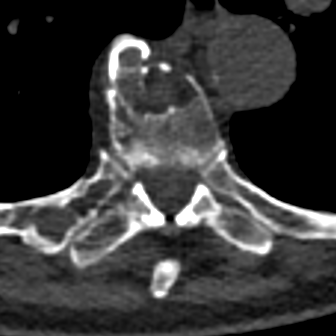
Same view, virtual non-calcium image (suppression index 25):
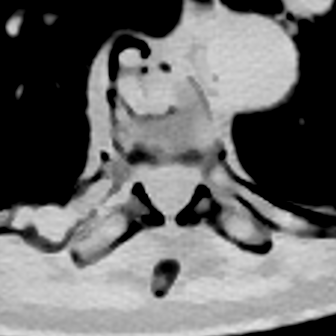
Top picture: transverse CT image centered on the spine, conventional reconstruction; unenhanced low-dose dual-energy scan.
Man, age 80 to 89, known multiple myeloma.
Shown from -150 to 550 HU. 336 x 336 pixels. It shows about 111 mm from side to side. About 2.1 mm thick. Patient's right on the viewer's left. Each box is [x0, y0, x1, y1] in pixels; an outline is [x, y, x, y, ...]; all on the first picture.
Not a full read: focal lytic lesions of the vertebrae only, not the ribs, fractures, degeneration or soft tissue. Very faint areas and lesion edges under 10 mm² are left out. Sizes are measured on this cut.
Region: thoracic spine.
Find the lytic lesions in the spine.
Focal lytic lesion, 26 x 15 mm, seen as 2 separate areas, of which the first was measured, outline [152, 67, 161, 73, 178, 70, 194, 89, 194, 98, 187, 104, 169, 105, 164, 113, 137, 113, 124, 100, 118, 88, 118, 80, 134, 76, 138, 80, 138, 86, 143, 89, 143, 79] and [115, 106, 126, 122].
Focal lytic lesion, 7 x 6 mm, at [119, 49, 138, 66].
Focal lytic lesion, 11 x 8 mm, at [192, 112, 215, 143].